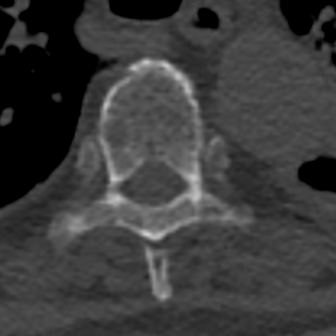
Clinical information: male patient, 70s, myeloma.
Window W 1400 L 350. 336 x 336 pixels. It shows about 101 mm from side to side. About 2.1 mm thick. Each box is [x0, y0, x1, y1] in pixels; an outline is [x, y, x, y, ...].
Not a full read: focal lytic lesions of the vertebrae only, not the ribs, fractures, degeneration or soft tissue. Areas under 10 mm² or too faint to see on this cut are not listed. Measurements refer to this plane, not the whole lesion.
Axial CT slice, enlarged on the vertebra, standard (polyenergetic) image; low-dose, no contrast.
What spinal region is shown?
The slice lies in the thoracic spine.
Levels in the slice: T4 and T5.
Vertebra: [49, 60, 249, 248].
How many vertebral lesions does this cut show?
One focal lytic lesion.
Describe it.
8 mm focal lytic lesion, at [107, 120, 125, 146].